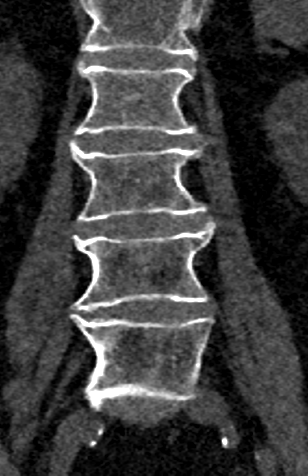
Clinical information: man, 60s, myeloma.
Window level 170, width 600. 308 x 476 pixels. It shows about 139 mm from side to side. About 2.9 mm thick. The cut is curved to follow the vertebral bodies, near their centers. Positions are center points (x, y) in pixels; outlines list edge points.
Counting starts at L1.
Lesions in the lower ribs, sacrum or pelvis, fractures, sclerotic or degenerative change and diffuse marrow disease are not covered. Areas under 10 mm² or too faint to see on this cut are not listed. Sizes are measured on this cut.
Coronal CT reformat of the spine, standard (polyenergetic) image; low-dose technique without contrast.
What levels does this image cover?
Vertebrae in view: L1 to L5.
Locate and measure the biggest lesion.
- Focal lytic lesion, partly visible, outline (99, 0) (183, 0) (180, 10) (174, 15) (171, 30) (164, 38) (158, 37) (156, 44) (151, 40) (144, 44) (136, 37) (131, 41) (119, 36) (112, 36) (106, 44) (97, 41) (98, 30) (112, 30) (103, 24); about 50 HU inside.